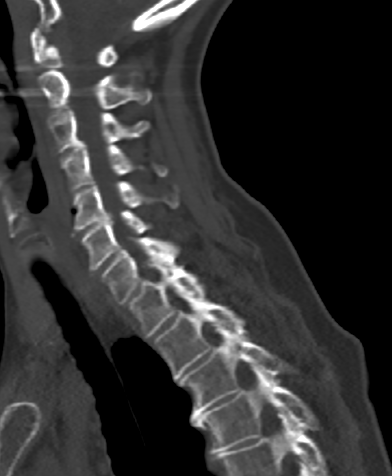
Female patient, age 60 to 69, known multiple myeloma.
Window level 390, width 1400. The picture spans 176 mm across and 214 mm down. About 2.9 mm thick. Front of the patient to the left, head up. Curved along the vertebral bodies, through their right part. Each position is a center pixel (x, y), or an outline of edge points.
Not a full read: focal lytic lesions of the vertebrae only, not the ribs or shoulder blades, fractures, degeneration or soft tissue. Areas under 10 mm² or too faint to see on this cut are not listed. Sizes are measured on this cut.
Sagittal reconstruction of a spine CT, conventional image; low-dose, no contrast.
Levels shown: C1 to T5.
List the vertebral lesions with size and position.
[{"label": "osteolytic lesion", "size": "5 mm", "location": "center (59, 129)"},
{"label": "osteolytic lesion", "size": "5 mm", "location": "center (121, 294)"},
{"label": "osteolytic lesion", "size": "8 mm", "location": "center (152, 297)"},
{"label": "osteolytic lesion", "size": "6 mm", "location": "center (168, 346)"}]